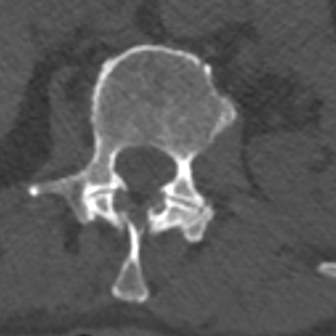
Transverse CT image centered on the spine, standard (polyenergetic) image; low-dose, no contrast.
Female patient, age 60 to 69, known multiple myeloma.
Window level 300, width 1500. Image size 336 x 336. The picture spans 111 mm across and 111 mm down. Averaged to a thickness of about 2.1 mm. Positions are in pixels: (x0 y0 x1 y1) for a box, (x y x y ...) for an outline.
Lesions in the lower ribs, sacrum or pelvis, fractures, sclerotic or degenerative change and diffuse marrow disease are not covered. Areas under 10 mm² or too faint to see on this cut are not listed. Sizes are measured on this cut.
The slice lies in the lumbar spine.
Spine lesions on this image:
No focal lytic lesion is marked on this image.